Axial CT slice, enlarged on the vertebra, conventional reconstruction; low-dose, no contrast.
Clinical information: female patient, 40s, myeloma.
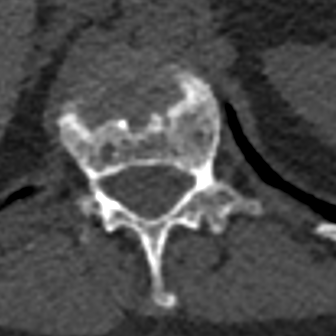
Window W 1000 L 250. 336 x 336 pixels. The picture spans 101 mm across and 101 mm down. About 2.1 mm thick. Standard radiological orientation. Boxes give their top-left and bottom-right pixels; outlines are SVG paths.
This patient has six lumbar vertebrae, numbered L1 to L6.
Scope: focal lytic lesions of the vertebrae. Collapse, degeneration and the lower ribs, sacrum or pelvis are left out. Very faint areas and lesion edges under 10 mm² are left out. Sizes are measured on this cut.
Lumbar spine.
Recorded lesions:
| Finding | Size | Location |
|---|---|---|
| lytic lesion | 6 x 4 mm | x1=102 y1=143 x2=114 y2=161 |